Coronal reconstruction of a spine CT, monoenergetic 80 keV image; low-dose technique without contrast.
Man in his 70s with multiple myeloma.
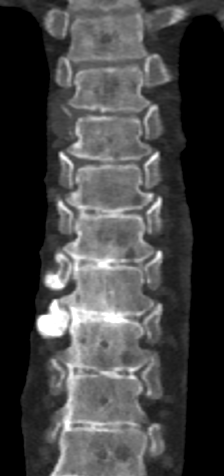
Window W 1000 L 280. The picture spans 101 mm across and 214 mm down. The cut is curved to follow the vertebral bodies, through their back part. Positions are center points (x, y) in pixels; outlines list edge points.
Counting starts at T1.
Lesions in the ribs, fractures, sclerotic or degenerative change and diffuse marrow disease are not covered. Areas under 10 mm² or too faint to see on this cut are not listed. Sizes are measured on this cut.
The image shows T1 to T10.
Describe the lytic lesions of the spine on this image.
5 x 4 mm focal osteolytic lesion, at center (105, 38). Focal osteolytic lesion, 12 x 7 mm, at center (111, 89). Focal osteolytic lesion, 5 x 4 mm, at center (136, 200). 5 x 4 mm focal osteolytic lesion, at center (121, 240). 5 x 4 mm focal osteolytic lesion, at center (130, 254). Focal osteolytic lesion, 5 x 4 mm, at center (125, 358). 8 x 7 mm focal osteolytic lesion, at center (122, 453).
Summary: seven focal osteolytic lesions. Largest: 12 x 7 mm.